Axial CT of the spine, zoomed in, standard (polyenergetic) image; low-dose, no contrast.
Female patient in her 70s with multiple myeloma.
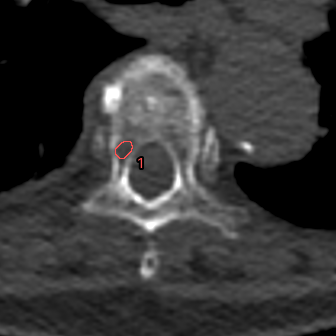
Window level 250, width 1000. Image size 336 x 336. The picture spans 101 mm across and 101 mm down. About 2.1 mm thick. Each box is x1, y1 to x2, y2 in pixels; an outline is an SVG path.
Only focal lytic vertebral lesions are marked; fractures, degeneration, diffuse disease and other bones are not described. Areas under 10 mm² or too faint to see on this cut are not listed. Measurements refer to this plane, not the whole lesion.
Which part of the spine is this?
Region: thoracic spine.
The slice cuts parts of T4 and T5.
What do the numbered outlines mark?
1. 0.5 x 0.3 cm focal osteolytic lesion, at x1=116 y1=142 x2=131 y2=157.